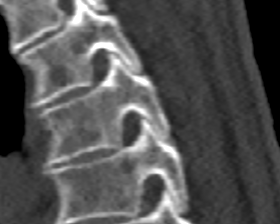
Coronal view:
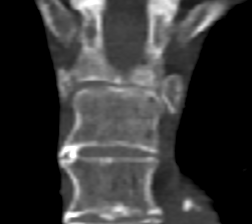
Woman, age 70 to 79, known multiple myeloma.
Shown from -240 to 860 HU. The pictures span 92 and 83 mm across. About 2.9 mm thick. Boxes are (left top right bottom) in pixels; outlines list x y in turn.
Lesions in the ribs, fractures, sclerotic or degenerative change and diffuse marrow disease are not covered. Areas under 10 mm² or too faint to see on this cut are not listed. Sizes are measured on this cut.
Spine CT, one level in sagittal and coronal reformats, conventional image; low-dose technique without contrast.
Thoracic spine.
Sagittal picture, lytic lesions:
Osteolytic lesion, 4 by 3 mm, at (19 27 30 36).
Osteolytic lesion, 8 by 6 mm, at (49 65 66 86).
Osteolytic lesion, 6 by 4 mm, at (79 129 97 140).
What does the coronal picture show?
- Osteolytic lesion, 5 by 3 mm, at (82 124 96 134).
- Osteolytic lesion, 6 by 4 mm, at (112 172 125 189).
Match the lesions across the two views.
Sagittal (79 129 97 140) matches coronal (82 124 96 134); AP 6 mm, transverse 5 mm, craniocaudal 4 mm.